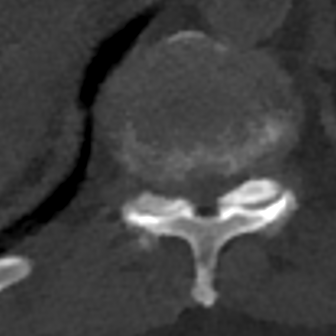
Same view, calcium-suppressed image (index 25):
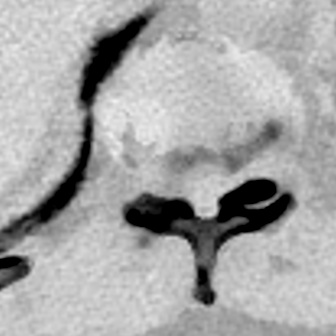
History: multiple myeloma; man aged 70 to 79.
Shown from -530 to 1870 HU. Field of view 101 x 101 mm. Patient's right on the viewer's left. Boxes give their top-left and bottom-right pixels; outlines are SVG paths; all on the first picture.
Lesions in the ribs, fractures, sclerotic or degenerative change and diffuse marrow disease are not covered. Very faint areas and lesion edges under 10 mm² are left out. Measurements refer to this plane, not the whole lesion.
First image: spine CT, axial close-up, virtual monoenergetic reconstruction at 40 keV; unenhanced low-dose dual-energy scan.
Thoracic spine.
Spine lesions on this image:
No lytic lesion is recorded on this cut.